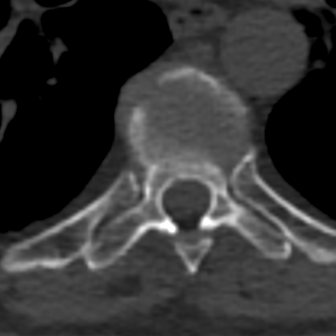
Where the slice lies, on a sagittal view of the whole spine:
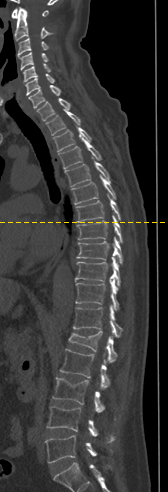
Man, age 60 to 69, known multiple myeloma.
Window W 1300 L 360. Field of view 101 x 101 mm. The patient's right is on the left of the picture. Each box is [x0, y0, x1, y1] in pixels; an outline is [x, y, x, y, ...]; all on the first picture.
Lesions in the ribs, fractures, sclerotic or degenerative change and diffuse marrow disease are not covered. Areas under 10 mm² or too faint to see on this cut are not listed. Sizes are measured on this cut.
Top picture: transverse CT image centered on the spine, conventional image; low-dose technique without contrast.
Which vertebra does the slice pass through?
The slice cuts parts of T7 and T8.
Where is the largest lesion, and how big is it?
No focal lytic lesion is marked on this image.